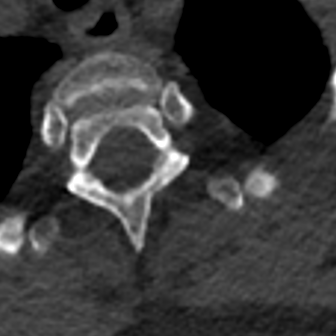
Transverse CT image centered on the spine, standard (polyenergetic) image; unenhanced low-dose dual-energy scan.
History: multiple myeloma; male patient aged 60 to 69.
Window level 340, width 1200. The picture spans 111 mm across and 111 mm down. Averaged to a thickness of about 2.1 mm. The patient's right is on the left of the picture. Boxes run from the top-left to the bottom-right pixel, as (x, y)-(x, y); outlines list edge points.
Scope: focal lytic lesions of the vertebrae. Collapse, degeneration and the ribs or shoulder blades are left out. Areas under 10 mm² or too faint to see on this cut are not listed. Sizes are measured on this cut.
Region: thoracic spine.
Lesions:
No focal lytic lesion is marked on this image.